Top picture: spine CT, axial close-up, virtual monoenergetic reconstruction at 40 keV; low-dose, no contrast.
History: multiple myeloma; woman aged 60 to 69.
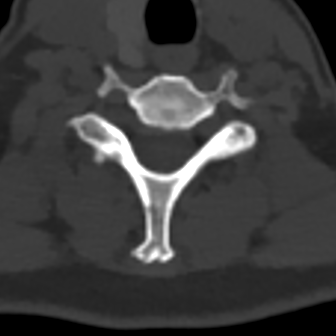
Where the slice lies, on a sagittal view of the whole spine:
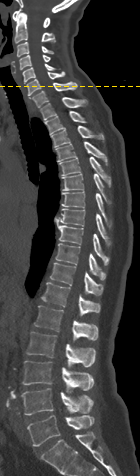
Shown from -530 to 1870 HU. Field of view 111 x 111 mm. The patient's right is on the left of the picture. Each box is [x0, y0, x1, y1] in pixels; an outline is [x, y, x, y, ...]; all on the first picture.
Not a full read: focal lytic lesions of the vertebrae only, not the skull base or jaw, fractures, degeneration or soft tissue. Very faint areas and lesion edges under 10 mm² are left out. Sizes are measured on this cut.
Levels in the slice: C6 and C7.
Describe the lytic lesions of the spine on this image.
No lytic lesion is recorded on this cut.